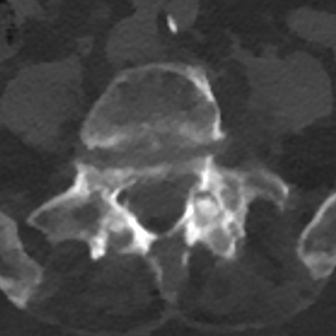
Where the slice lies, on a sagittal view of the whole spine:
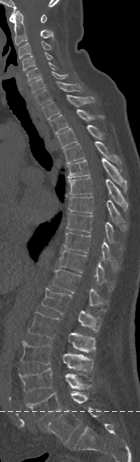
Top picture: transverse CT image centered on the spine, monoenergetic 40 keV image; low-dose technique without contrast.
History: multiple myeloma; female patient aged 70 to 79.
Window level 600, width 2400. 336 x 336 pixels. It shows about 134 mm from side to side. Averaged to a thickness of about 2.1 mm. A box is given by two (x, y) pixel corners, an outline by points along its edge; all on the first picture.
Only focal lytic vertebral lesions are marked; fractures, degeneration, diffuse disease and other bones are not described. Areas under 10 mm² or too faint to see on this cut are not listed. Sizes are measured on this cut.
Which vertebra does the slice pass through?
Levels in the slice: L4 and L5.
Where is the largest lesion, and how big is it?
12 x 6 mm osteolytic lesion, at (179, 82)-(195, 110).
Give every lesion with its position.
- 5 x 4 mm osteolytic lesion, at (163, 72)-(176, 81).
- 12 x 6 mm osteolytic lesion, at (179, 82)-(195, 110).